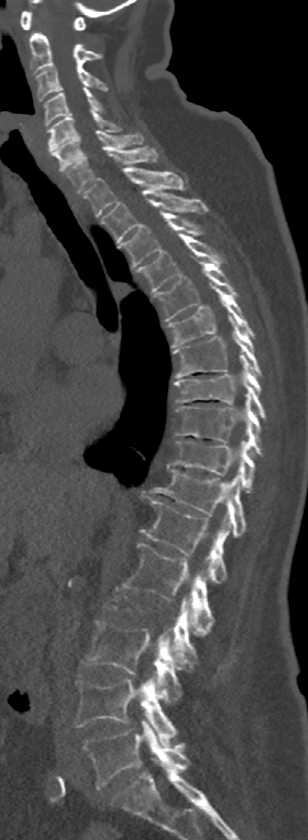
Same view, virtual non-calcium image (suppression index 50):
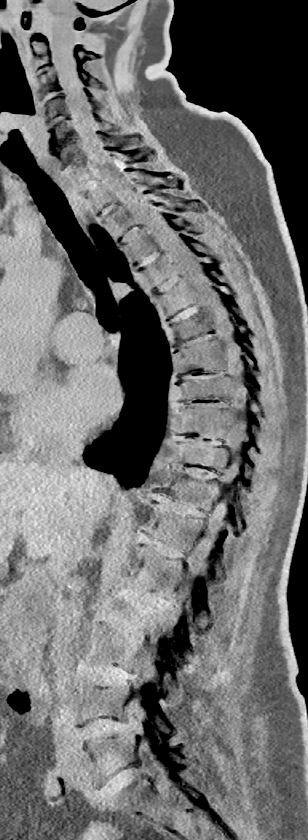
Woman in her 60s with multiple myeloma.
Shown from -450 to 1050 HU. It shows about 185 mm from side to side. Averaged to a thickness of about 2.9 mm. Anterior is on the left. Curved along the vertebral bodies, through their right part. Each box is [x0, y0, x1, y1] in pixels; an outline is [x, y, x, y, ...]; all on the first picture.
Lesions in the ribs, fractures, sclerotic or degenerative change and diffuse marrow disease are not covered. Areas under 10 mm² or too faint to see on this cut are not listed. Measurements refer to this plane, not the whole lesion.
First image: sagittal CT reformat of the spine, conventional image; non-contrast, dual-layer spectral CT.
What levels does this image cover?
The image shows C1 to L5.
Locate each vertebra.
C1: [21, 10, 85, 30]; C2: [29, 33, 102, 73]; C3: [35, 65, 107, 101]; C4: [43, 87, 104, 125]; C5: [48, 110, 120, 151]; C6: [51, 130, 143, 171]; C7: [65, 145, 157, 193]; T1: [83, 168, 186, 216]; T2: [100, 190, 206, 242]; T3: [120, 211, 200, 266]; T4: [137, 233, 221, 291]; T5: [155, 262, 236, 320]; T6: [168, 286, 253, 347]; T7: [174, 322, 261, 377]; T8: [174, 355, 266, 417]; T9: [176, 394, 261, 453]; T10: [168, 441, 254, 492]; T11: [149, 471, 245, 536]; T12: [140, 500, 229, 583]; L1: [123, 544, 213, 635]; L2: [112, 589, 195, 668]; L3: [83, 622, 181, 702]; L4: [75, 678, 176, 745]; L5: [83, 721, 189, 788]
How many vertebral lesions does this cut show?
Nine focal lytic lesions.
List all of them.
6 mm focal lytic lesion, at [33, 43, 40, 50].
5 mm focal lytic lesion, at [41, 77, 45, 85].
12 mm focal lytic lesion, at [107, 218, 122, 234].
9 mm focal lytic lesion, at [152, 270, 164, 283].
10 mm focal lytic lesion, at [174, 289, 186, 303].
10 mm focal lytic lesion, at [183, 325, 197, 336].
4 mm focal lytic lesion, at [219, 457, 224, 463].
12 mm focal lytic lesion, at [133, 570, 151, 587].
27 mm focal lytic lesion, at [99, 627, 143, 648].